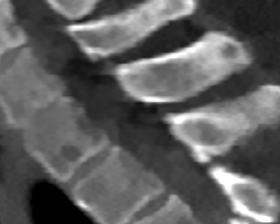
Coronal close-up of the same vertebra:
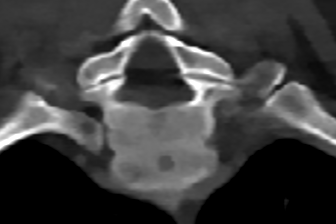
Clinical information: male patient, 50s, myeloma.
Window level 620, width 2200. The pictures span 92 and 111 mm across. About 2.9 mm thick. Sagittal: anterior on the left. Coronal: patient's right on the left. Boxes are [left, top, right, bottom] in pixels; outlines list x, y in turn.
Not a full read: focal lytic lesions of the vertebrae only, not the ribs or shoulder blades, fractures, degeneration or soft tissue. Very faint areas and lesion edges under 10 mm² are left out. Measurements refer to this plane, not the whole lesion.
Sagittal and coronal CT close-ups of one vertebra, 40 keV virtual monoenergetic image; unenhanced low-dose dual-energy scan.
Cervical and thoracic spine.
Centered on T1. Also in view: C6, C7, T2 and T3.
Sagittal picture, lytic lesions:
- Focal osteolytic lesion, 6 mm, at [61, 146, 79, 161].
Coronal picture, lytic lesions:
Focal osteolytic lesion, 6 mm, at [157, 156, 173, 171].
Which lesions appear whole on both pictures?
Sagittal [61, 146, 79, 161] matches coronal [157, 156, 173, 171].